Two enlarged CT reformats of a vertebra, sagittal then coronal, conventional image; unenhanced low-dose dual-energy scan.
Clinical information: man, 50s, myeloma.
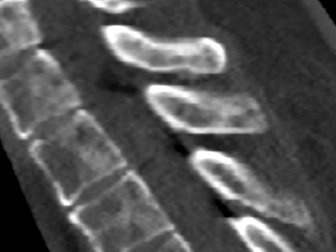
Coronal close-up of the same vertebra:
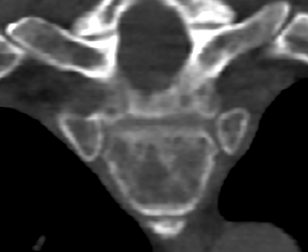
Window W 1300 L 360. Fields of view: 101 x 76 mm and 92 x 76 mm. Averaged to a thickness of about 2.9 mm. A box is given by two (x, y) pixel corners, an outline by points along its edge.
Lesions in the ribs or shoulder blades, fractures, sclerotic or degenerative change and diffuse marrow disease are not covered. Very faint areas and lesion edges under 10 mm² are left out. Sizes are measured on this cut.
The pictures show the cervical and thoracic spine.
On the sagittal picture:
13 x 6 mm lytic lesion, outline (16, 81) (20, 82) (21, 87) (27, 92) (27, 112) (31, 120) (26, 124) (19, 123) (22, 117) (13, 108) (12, 96) (7, 88); about 90 HU inside. Lytic lesion, 20 x 16 mm, outline (79, 126) (95, 134) (94, 137) (102, 141) (106, 148) (83, 144) (76, 146) (74, 154) (78, 161) (78, 185) (74, 190) (67, 190) (51, 170) (43, 147) (48, 140) (54, 139) (60, 140) (61, 147) (73, 147) (70, 141) (76, 137) (76, 129); about 60 HU inside. Lytic lesion, 12 x 6 mm, in 3 parts (size of the first), outline (102, 200) (118, 201) (121, 204) (120, 210) (101, 213) (97, 225) (92, 228) (83, 216) (86, 212) (99, 207), (101, 228)-(122, 251) and (128, 224)-(140, 242); about 80 HU inside.
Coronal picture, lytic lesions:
Lytic lesion, 23 x 17 mm, in 2 parts (size of the first), (136, 146)-(204, 202) and (101, 141)-(135, 166); about 80 HU inside.